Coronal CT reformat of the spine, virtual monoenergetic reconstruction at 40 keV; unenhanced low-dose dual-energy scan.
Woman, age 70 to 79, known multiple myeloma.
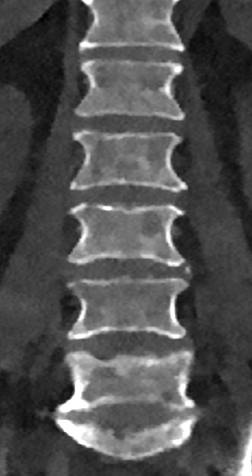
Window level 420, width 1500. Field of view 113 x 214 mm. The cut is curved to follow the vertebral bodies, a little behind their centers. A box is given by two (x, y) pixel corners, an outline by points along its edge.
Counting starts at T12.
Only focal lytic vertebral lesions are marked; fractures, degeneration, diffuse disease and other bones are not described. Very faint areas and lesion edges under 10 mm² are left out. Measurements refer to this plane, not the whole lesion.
Vertebrae in view: T12 to L5.
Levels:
T12: (79, 0)-(182, 49); L1: (75, 61)-(182, 118); L2: (71, 131)-(185, 190); L3: (68, 204)-(182, 264); L4: (68, 279)-(187, 338); L5: (60, 351)-(193, 411)
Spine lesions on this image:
Osteolytic lesion, 7 x 4 mm, at (92, 161)-(101, 176). 10 x 4 mm osteolytic lesion, at (142, 223)-(163, 232). 7 x 4 mm osteolytic lesion, at (102, 368)-(115, 377). Osteolytic lesion, 5 x 5 mm, at (162, 391)-(172, 401).
Summary: four osteolytic lesions. The largest measures 10 x 4 mm.